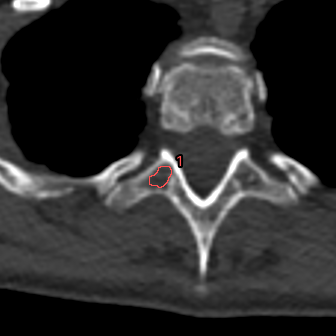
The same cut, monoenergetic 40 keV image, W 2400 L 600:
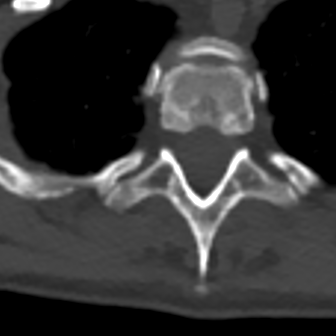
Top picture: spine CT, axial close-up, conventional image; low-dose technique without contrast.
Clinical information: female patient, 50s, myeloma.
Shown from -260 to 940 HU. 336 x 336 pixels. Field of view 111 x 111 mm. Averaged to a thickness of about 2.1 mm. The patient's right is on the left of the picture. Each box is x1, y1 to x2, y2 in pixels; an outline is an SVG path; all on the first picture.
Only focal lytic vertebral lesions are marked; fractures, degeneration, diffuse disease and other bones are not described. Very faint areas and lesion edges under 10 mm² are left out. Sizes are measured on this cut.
Thoracic spine.
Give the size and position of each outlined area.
1. 8 x 5 mm osteolytic lesion, at x1=150 y1=167 x2=170 y2=186.